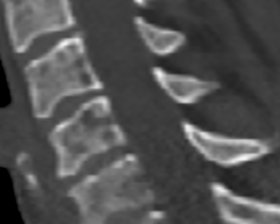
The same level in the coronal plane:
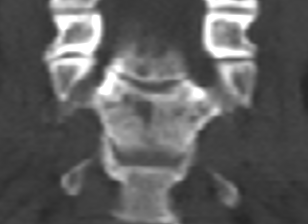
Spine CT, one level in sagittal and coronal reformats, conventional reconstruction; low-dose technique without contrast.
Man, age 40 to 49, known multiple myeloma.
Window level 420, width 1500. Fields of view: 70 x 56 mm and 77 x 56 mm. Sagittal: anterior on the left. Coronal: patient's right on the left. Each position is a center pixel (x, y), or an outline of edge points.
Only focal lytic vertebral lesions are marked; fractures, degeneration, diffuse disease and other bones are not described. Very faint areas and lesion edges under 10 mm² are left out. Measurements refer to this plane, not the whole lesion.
Cervical spine.
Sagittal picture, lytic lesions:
5 x 5 mm focal lytic lesion, at center (90, 121).
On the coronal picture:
8 x 4 mm focal lytic lesion, outline (126, 97) (150, 103) (148, 122) (124, 101).
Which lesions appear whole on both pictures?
The lesion at center (90, 121) (sagittal) is the one at center (137, 109) (coronal): 5 mm front to back, 7 mm side to side, 6 mm tall.